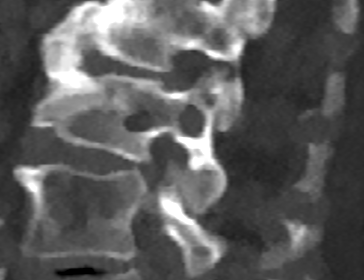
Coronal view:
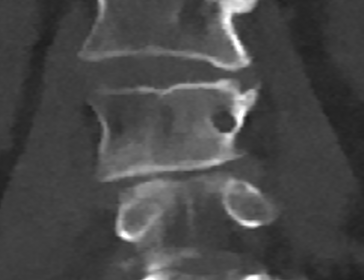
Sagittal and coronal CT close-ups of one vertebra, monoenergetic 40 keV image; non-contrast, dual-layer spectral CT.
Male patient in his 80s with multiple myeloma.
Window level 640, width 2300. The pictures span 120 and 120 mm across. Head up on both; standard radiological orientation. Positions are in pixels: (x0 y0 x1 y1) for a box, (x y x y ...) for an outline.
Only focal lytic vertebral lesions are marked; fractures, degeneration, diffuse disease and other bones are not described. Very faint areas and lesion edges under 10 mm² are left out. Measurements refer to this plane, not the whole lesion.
Region: lumbar spine.
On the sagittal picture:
[{"label": "focal osteolytic lesion", "size": "12 mm", "location": "(123 104 157 131)"},
{"label": "focal osteolytic lesion", "size": "8 mm", "location": "(182 111 202 134)"},
{"label": "focal osteolytic lesion", "size": "18 mm", "location": "(58 177 86 232)"}]
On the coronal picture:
[{"label": "focal osteolytic lesion", "size": "partly shown", "location": "(178 0 206 33)"},
{"label": "focal osteolytic lesion", "size": "10 mm", "location": "(107 106 124 134)"},
{"label": "focal osteolytic lesion", "size": "10 mm", "location": "(210 104 233 132)"}]
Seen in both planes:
The lesion at (123 104 157 131) (sagittal) is the one at (210 104 233 132) (coronal): 11 mm front to back, 8 mm side to side, 9 mm tall.